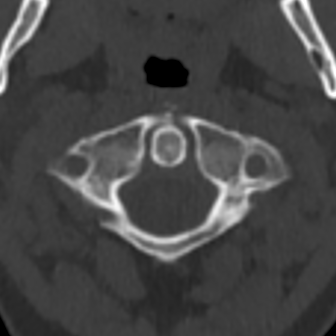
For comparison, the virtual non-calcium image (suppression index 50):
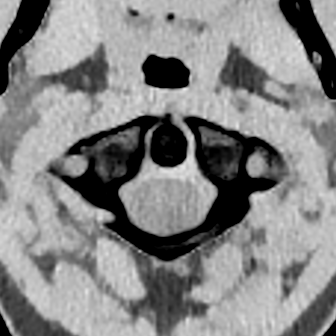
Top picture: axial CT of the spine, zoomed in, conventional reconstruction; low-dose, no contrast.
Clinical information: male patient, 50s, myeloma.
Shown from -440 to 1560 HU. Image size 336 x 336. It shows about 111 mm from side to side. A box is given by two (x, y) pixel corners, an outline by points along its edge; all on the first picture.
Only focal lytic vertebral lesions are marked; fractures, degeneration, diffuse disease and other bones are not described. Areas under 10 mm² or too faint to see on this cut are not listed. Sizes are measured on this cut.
The slice cuts parts of C1 and C2.
Vertebra: (50, 114)-(288, 260).
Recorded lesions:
No lytic lesion was outlined on this cut.